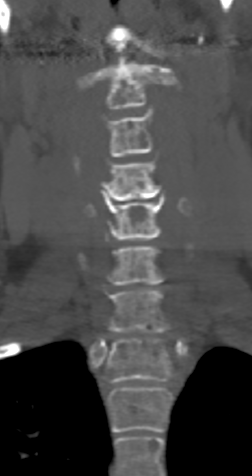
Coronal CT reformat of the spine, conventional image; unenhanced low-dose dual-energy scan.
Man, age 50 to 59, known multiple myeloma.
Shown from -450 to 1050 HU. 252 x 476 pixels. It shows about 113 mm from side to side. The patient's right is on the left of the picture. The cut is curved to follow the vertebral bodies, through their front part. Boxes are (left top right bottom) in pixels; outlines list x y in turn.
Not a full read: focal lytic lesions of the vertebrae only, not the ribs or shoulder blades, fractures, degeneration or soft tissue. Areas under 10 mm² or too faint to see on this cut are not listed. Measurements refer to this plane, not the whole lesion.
Vertebrae in view: C1 to T3.
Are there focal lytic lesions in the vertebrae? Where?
| Label | Size on this cut | Position |
|---|---|---|
| osteolytic lesion | 4 x 3 mm | (116 95 124 103) |
| osteolytic lesion | 6 x 4 mm | (138 135 147 147) |
| osteolytic lesion | 9 x 8 mm | (129 206 147 222) |
| osteolytic lesion | 6 x 5 mm | (118 313 130 326) |
| osteolytic lesion | 5 x 3 mm | (105 370 115 377) |
| osteolytic lesion | 5 x 3 mm | (128 406 137 413) |
| osteolytic lesion | 7 x 5 mm | (148 439 158 453) |